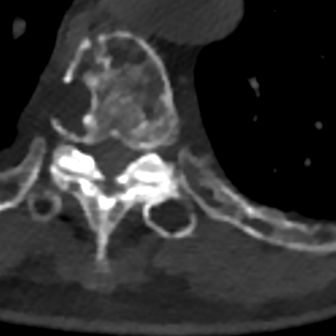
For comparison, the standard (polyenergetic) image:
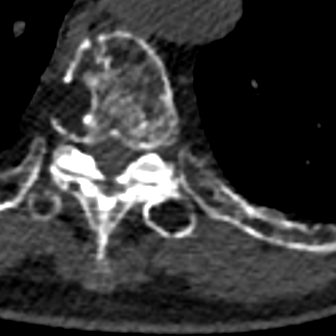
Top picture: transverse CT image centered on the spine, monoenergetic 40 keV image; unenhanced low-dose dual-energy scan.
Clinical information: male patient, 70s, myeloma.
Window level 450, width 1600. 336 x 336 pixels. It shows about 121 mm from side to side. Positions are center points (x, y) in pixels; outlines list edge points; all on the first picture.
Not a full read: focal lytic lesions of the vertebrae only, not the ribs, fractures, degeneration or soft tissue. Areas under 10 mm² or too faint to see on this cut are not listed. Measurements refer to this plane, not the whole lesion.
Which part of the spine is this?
Thoracic spine.
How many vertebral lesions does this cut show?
Three focal osteolytic lesions.
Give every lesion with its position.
Focal osteolytic lesion, 31 x 12 mm, outline (88, 50) (93, 54) (95, 67) (82, 74) (82, 80) (90, 92) (90, 108) (82, 117) (85, 132) (79, 136) (67, 130) (56, 114) (67, 100) (67, 87) (75, 78) (75, 71) (84, 53).
Focal osteolytic lesion, 15 x 11 mm, seen as 2 separate areas, of which the first was measured, center (126, 53) and outline (151, 70) (160, 77) (163, 84) (153, 103) (155, 117) (150, 120) (143, 111) (143, 106) (148, 100) (146, 93) (143, 90) (134, 90) (133, 88) (137, 84) (147, 85) (151, 78) (149, 73).
Focal osteolytic lesion, 13 x 11 mm, at center (171, 215).